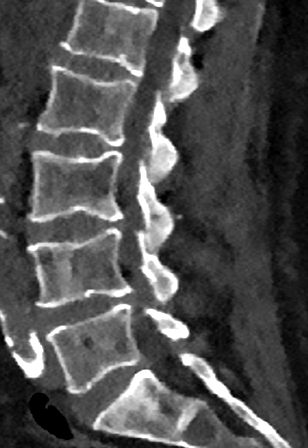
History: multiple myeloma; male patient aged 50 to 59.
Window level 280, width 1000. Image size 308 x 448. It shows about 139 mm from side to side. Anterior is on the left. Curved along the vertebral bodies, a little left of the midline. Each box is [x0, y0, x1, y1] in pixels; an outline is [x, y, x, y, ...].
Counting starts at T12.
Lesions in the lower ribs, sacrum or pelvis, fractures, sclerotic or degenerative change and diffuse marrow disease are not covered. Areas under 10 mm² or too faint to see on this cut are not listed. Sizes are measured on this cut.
Sagittal reconstruction of a spine CT, monoenergetic 40 keV image; low-dose, no contrast.
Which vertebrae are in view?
Vertebrae in view: T12 to L5.
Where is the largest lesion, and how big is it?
12 mm osteolytic lesion, at [115, 327, 127, 352].
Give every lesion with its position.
6 mm osteolytic lesion, at [39, 255, 51, 264].
8 mm osteolytic lesion, at [103, 264, 114, 280].
7 mm osteolytic lesion, at [81, 335, 92, 347].
12 mm osteolytic lesion, at [115, 327, 127, 352].